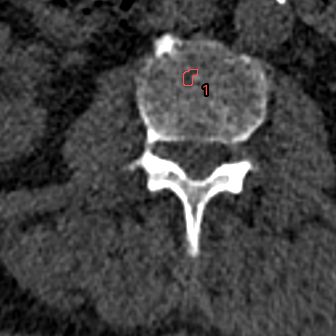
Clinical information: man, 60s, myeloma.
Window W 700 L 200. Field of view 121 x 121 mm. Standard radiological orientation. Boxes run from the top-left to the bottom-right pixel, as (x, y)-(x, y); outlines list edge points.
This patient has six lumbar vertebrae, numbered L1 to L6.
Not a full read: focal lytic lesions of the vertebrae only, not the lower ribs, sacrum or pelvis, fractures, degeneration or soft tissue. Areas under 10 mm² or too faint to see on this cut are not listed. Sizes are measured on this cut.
Axial CT of the spine, zoomed in, conventional reconstruction; low-dose technique without contrast.
The slice lies in the lumbar spine.
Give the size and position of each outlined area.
1. 0.7 x 0.4 cm focal lytic lesion, at (184, 70)-(196, 84).